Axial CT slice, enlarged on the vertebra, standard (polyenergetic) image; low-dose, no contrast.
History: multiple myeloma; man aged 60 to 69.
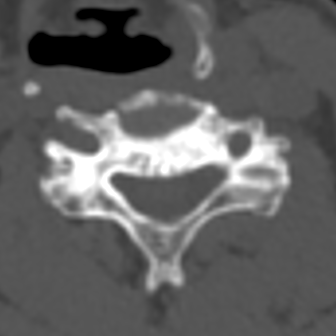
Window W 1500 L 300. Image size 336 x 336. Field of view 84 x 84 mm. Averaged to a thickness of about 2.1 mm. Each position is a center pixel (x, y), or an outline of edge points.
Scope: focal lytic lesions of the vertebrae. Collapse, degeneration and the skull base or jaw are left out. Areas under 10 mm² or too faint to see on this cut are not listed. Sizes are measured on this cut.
Region: cervical spine.
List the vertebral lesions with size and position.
No lytic lesion is recorded on this cut.